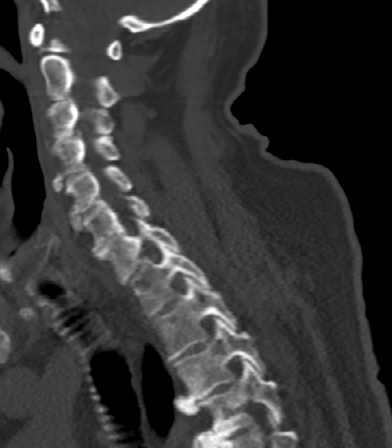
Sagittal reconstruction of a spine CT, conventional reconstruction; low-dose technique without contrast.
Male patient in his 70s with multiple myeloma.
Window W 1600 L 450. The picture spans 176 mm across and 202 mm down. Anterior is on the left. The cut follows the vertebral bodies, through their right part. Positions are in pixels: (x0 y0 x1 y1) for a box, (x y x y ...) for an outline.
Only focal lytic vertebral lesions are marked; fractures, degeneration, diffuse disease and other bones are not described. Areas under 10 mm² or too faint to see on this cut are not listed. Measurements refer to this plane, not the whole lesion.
Levels shown: C1 to T5.
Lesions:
No lytic lesion was outlined on this cut.